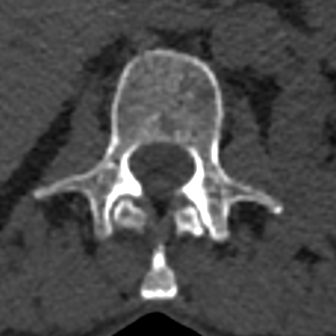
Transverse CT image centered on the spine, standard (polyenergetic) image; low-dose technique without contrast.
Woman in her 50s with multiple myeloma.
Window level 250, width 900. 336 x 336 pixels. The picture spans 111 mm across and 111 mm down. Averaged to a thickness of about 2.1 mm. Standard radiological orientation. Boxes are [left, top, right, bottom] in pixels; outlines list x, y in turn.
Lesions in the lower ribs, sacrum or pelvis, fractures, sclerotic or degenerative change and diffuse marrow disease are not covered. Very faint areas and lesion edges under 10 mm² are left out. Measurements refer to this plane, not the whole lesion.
Region: lumbar spine.
Vertebra: [35, 50, 282, 239].
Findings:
Lytic lesion, 12 x 7 mm, at [180, 77, 214, 103].
Summary: one lytic lesion.